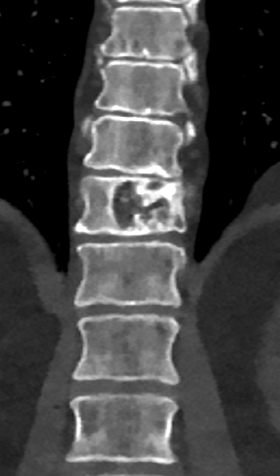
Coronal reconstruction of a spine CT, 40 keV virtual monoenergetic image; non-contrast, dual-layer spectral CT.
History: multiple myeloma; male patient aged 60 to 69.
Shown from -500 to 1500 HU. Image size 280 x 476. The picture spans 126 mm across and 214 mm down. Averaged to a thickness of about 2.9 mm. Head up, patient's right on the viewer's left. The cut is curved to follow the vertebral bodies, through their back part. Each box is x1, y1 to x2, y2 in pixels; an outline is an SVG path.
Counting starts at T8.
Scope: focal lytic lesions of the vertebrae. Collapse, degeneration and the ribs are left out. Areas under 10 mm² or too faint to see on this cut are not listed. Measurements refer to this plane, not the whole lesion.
Vertebrae in view: T8 to L2.
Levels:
T8: x1=100 y1=7 x2=190 y2=58
T9: x1=96 y1=62 x2=186 y2=114
T10: x1=83 y1=116 x2=182 y2=176
T11: x1=74 y1=177 x2=186 y2=235
T12: x1=74 y1=242 x2=184 y2=305
L1: x1=72 y1=315 x2=178 y2=383
L2: x1=66 y1=394 x2=177 y2=463
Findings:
[{"label": "osteolytic lesion", "size": "2.1 x 1.1 cm", "location": "seen as 2 separate areas, of which the first was measured, x1=113 y1=181 x2=138 y2=227 and x1=141 y1=200 x2=165 y2=216"}]